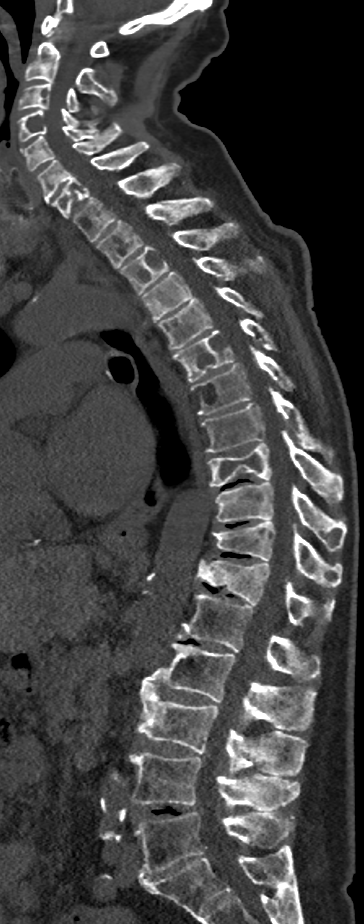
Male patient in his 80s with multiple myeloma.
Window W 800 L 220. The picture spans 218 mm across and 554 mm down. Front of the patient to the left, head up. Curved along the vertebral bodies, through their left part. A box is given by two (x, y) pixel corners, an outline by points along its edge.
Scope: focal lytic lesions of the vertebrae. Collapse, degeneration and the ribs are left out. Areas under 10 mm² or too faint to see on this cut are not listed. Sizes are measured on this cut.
Spine CT, sagittal reformat, standard (polyenergetic) image; unenhanced low-dose dual-energy scan.
Levels shown: C1 to L5.
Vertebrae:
C1: (41, 16)-(108, 56)
C2: (25, 42)-(117, 104)
C3: (19, 84)-(97, 112)
C4: (19, 110)-(78, 141)
C5: (21, 124)-(98, 170)
C6: (38, 124)-(121, 202)
C7: (52, 142)-(147, 217)
T1: (74, 164)-(177, 241)
T2: (97, 198)-(211, 267)
T3: (121, 223)-(237, 294)
T4: (142, 257)-(261, 321)
T5: (158, 287)-(261, 349)
T6: (173, 319)-(274, 381)
T7: (191, 348)-(294, 413)
T8: (201, 390)-(331, 458)
T9: (209, 431)-(343, 503)
T10: (216, 484)-(345, 550)
T11: (214, 522)-(341, 585)
T12: (197, 560)-(333, 624)
L1: (183, 595)-(318, 680)
L2: (143, 644)-(315, 729)
L3: (139, 683)-(307, 775)
L4: (129, 753)-(299, 811)
L5: (136, 812)-(292, 874)
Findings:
Focal lytic lesion, 0.6 x 0.4 cm, at (41, 89)-(47, 97). Focal lytic lesion, 1.2 x 1.0 cm, at (26, 116)-(43, 132). Focal lytic lesion, 1.0 x 0.7 cm, in 2 parts (size of the first), (70, 183)-(82, 199) and (59, 197)-(68, 208). 0.9 x 0.7 cm focal lytic lesion, at (79, 216)-(92, 229). Focal lytic lesion, 1.4 x 0.8 cm, at (113, 236)-(128, 255). Focal lytic lesion, 0.9 x 0.7 cm, at (137, 269)-(149, 282). Focal lytic lesion, 1.2 x 0.9 cm, at (145, 251)-(162, 267). Focal lytic lesion, 1.2 x 0.9 cm, at (197, 354)-(214, 368). Focal lytic lesion, 1.1 x 1.0 cm, at (209, 335)-(226, 352). Focal lytic lesion, 1.5 x 1.2 cm, at (195, 383)-(216, 404). Focal lytic lesion, 2.6 x 1.2 cm, outline (253, 454) (256, 454) (260, 460) (260, 471) (244, 463) (239, 463) (224, 478) (220, 477) (220, 466) (223, 461) (243, 461). Focal lytic lesion, 0.5 x 0.4 cm, at (255, 494)-(261, 500). 1.1 x 0.8 cm focal lytic lesion, at (202, 609)-(217, 625). Focal lytic lesion, 2.4 x 1.4 cm, at (171, 655)-(206, 680). Focal lytic lesion, 0.4 x 0.3 cm, at (297, 711)-(302, 715). 1.0 x 0.6 cm focal lytic lesion, at (166, 708)-(176, 723). 1.0 x 0.7 cm focal lytic lesion, at (138, 783)-(149, 799). 1.5 x 0.9 cm focal lytic lesion, at (148, 841)-(165, 863).
Summary: 18 focal lytic lesions. The largest measures 2.6 x 1.2 cm.